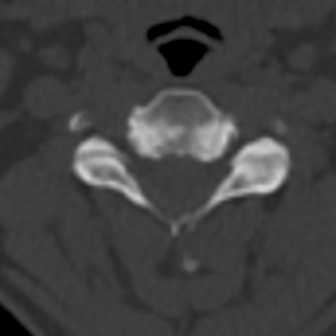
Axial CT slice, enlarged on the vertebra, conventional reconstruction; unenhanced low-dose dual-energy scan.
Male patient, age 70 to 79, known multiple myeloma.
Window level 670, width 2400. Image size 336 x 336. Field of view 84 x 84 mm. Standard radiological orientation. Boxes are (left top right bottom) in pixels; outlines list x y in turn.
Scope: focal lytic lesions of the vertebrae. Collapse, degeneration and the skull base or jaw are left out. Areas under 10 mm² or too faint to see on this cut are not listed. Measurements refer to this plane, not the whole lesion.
Cervical spine.
Vertebra: (68 87 288 270).
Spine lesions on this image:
No lytic lesion is recorded on this cut.